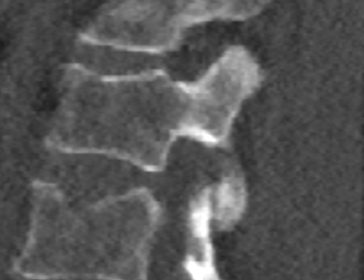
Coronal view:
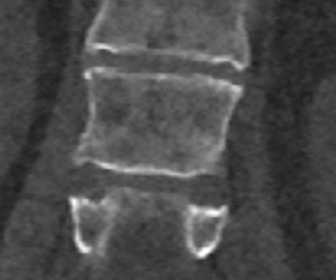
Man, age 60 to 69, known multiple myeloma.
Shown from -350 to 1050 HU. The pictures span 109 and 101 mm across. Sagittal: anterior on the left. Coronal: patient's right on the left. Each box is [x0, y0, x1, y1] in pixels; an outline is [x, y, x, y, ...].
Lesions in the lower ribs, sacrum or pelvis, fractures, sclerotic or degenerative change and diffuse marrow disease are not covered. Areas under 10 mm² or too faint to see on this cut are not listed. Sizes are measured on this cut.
Sagittal and coronal CT close-ups of one vertebra, standard (polyenergetic) image; low-dose technique without contrast.
Thoracic and lumbar spine.
The pictures are centered on L1. Also in view: T12 and L2.
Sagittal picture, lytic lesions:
12 by 8 mm focal osteolytic lesion, at [75, 100, 108, 128]. 12 by 9 mm focal osteolytic lesion, at [131, 98, 162, 130].
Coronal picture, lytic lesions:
Focal osteolytic lesion, 9 by 8 mm, in 2 parts (size of the first), [102, 98, 127, 125] and [108, 85, 126, 92]. 7 by 3 mm focal osteolytic lesion, at [112, 149, 135, 160]. Focal osteolytic lesion, 6 by 5 mm, at [82, 227, 97, 243].